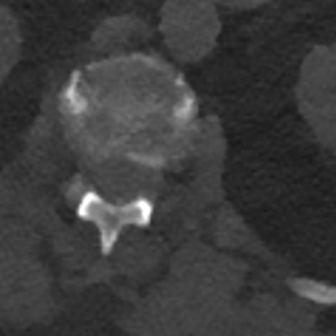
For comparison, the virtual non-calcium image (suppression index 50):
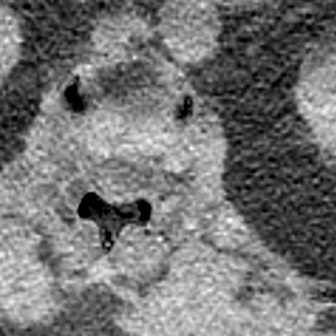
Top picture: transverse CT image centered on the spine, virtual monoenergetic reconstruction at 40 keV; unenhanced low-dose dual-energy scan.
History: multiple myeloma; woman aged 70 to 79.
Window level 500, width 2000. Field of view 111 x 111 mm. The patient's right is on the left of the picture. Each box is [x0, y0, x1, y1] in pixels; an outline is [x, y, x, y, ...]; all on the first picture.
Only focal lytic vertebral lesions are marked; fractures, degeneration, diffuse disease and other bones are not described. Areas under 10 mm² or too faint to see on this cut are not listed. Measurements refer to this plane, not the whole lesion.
Lumbar spine.
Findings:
No lytic lesion is recorded on this cut.